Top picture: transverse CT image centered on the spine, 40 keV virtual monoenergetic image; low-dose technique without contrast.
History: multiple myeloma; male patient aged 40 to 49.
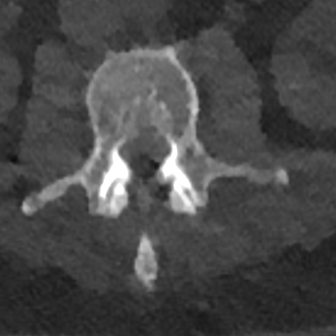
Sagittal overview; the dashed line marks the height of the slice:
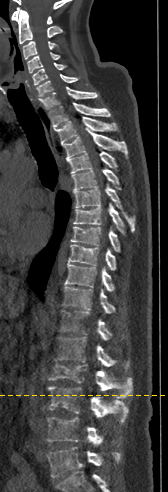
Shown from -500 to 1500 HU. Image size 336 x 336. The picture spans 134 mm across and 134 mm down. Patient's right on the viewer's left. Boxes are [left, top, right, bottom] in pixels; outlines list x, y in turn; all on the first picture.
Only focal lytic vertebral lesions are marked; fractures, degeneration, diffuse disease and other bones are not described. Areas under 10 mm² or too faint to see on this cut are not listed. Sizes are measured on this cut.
Levels in the slice: L2 and L3.
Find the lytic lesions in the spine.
4 by 3 mm lytic lesion, at [99, 115, 107, 125]. Lytic lesion, 28 by 13 mm, at [150, 60, 188, 125].
Total: two lytic lesions. Largest: 28 by 13 mm.